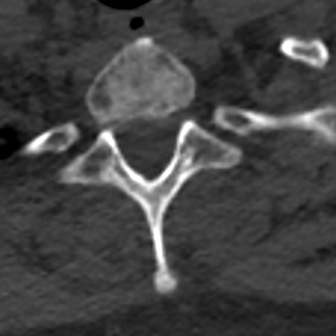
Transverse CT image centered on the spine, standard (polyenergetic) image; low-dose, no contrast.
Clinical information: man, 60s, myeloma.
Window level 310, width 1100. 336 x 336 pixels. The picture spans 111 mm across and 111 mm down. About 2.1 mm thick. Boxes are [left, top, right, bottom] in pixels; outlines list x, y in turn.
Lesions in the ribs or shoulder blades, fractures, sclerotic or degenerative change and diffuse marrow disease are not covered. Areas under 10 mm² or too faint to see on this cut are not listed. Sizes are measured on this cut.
The slice lies in the thoracic spine.
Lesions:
9 mm focal osteolytic lesion, at [94, 83, 111, 108]. Focal osteolytic lesion, 7 mm, at [156, 53, 173, 69].
Summary: two focal osteolytic lesions. The largest measures 9 mm.